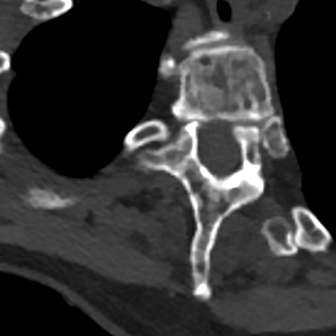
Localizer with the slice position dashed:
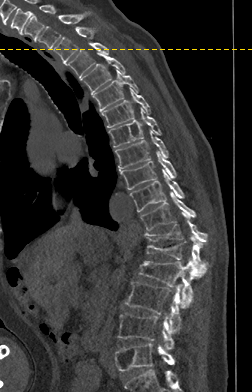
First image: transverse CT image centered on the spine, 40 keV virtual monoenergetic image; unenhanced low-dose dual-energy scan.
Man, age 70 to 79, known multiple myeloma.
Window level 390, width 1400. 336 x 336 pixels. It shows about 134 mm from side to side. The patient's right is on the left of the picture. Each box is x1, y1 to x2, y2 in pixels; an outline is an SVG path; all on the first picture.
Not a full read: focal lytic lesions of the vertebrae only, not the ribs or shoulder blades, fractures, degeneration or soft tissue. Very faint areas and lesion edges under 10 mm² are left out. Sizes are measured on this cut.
The slice cuts parts of T1, T2, T3 and T4.
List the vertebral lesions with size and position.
11 x 9 mm osteolytic lesion, in 2 parts (size of the first), outline M219 65L223 68L226 77L227 91L205 81V76L210 75Z and x1=200 y1=57 x2=209 y2=64.
6 x 3 mm osteolytic lesion, at x1=232 y1=60 x2=245 y2=67.
5 x 4 mm osteolytic lesion, at x1=256 y1=90 x2=265 y2=101.